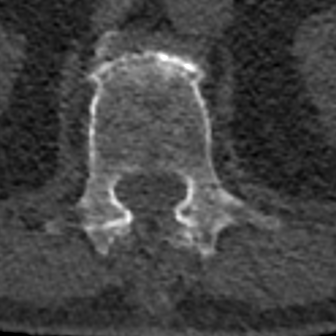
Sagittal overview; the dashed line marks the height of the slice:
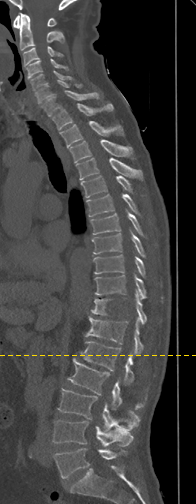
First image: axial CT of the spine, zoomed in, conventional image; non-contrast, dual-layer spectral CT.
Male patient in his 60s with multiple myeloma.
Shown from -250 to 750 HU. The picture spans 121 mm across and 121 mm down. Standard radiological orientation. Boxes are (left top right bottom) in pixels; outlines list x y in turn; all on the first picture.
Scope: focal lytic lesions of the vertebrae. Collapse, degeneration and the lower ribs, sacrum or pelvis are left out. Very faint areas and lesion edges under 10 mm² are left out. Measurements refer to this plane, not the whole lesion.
Levels in the slice: T12 and L1.
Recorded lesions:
Lytic lesion, 10 x 8 mm, at (144 97 167 121).